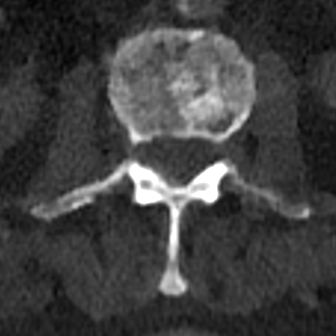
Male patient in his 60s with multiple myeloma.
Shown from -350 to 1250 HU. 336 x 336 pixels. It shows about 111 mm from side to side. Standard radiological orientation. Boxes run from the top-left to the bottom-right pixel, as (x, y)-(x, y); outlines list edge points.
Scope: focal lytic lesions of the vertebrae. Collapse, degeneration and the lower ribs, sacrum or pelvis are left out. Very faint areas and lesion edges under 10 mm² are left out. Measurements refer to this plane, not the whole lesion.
Axial CT of the spine, zoomed in, 40 keV virtual monoenergetic image; non-contrast, dual-layer spectral CT.
The slice lies in the lumbar spine.
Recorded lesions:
Focal osteolytic lesion, 10 x 5 mm, at (206, 114)-(233, 131).
Total: one focal osteolytic lesion.